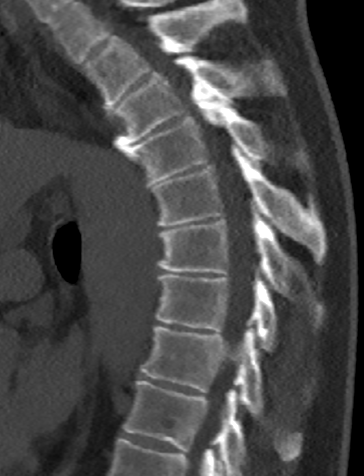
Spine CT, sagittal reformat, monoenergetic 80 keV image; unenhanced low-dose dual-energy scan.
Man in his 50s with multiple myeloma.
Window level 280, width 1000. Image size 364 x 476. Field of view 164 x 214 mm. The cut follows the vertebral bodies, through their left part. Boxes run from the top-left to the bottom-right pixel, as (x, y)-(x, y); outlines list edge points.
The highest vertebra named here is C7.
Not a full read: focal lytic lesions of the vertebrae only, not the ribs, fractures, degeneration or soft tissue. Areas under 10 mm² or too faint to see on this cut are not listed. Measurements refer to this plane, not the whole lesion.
Levels shown: C7 to T10.
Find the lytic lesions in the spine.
0.6 x 0.4 cm osteolytic lesion, at (162, 418)-(174, 429).
In all, one osteolytic lesion on this image.